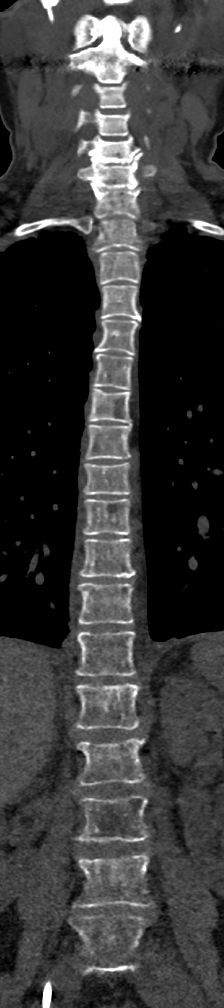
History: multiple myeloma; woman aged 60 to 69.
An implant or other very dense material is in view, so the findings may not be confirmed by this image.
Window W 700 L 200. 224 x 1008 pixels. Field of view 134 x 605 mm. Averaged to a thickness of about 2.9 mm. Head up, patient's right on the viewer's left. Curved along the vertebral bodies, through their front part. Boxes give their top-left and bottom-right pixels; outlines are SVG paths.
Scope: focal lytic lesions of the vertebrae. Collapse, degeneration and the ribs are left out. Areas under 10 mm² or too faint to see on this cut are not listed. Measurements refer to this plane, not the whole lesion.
Coronal reconstruction of a spine CT, conventional reconstruction; low-dose, no contrast.
Levels shown: C1 to L5.
Spine lesions on this image:
| Finding | Size | Location |
|---|---|---|
| osteolytic lesion | 1.3 x 0.7 cm | x1=113 y1=397 x2=124 y2=418 |
| osteolytic lesion | 0.6 x 0.4 cm | x1=92 y1=442 x2=99 y2=451 |
| osteolytic lesion | 0.8 x 0.5 cm | x1=107 y1=505 x2=119 y2=513 |
| osteolytic lesion | 0.4 x 0.3 cm | x1=121 y1=588 x2=127 y2=593 |
| osteolytic lesion | 0.5 x 0.4 cm | x1=118 y1=641 x2=125 y2=647 |
| osteolytic lesion | 0.8 x 0.3 cm | x1=84 y1=692 x2=96 y2=696 |
| osteolytic lesion | 1.2 x 0.8 cm | in 2 parts (size of the first), x1=108 y1=704 x2=120 y2=721 and x1=122 y1=693 x2=130 y2=707 |
| osteolytic lesion | 0.6 x 0.3 cm | x1=110 y1=763 x2=119 y2=767 |
| osteolytic lesion | 3.5 x 2.3 cm | outline M131 799H141L142 801L137 810V818L129 823L130 827L138 831L141 836H132L126 833H119L114 836L96 835L101 831L92 822L91 812L116 803L122 805L125 809L129 806Z |